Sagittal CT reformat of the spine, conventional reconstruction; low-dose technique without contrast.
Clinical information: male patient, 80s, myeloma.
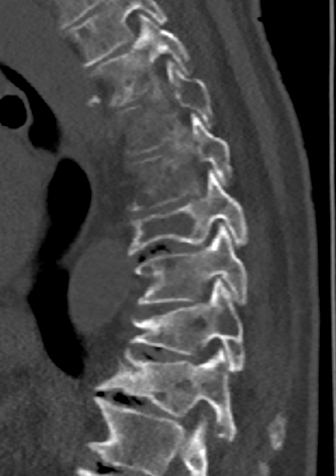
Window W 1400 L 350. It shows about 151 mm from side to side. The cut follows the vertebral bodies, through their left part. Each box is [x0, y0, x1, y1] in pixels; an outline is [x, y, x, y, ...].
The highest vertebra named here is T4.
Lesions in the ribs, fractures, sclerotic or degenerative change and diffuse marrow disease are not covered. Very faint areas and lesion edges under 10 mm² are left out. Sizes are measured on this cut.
Vertebrae in view: T4 to L1.
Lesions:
- Focal lytic lesion, 7 x 4 mm, at [78, 27, 92, 36].
- Focal lytic lesion, 8 x 4 mm, at [143, 134, 160, 143].
- Focal lytic lesion, 12 x 9 mm, at [182, 82, 203, 104].
- Focal lytic lesion, 7 x 5 mm, at [139, 195, 153, 205].
- Focal lytic lesion, 24 x 10 mm, at [143, 214, 192, 239].
- Focal lytic lesion, 6 x 4 mm, at [165, 259, 174, 269].
- Focal lytic lesion, 6 x 5 mm, at [192, 318, 205, 328].
- Focal lytic lesion, 5 x 3 mm, at [156, 393, 165, 399].
- Focal lytic lesion, 7 x 4 mm, at [175, 381, 190, 390].